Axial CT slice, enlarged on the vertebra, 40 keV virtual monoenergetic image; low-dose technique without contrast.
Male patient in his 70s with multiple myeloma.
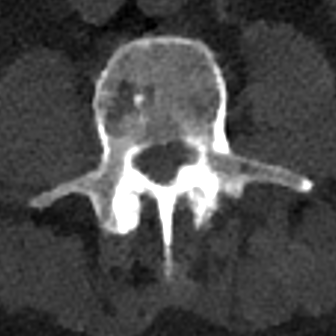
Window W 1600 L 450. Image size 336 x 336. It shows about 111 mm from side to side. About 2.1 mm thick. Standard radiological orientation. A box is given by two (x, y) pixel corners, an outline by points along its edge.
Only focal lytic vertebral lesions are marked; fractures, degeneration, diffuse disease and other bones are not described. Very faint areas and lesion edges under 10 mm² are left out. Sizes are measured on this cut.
Region: lumbar spine.
The vertebra's cross-section is at (33, 38)-(311, 246).
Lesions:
Focal osteolytic lesion, 14 mm, at (107, 81)-(133, 122).
Total: one focal osteolytic lesion.